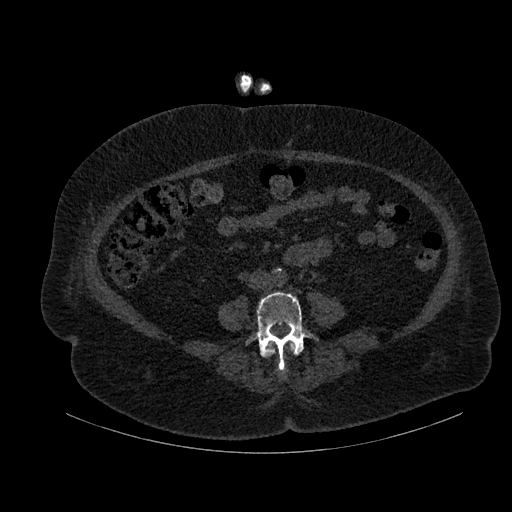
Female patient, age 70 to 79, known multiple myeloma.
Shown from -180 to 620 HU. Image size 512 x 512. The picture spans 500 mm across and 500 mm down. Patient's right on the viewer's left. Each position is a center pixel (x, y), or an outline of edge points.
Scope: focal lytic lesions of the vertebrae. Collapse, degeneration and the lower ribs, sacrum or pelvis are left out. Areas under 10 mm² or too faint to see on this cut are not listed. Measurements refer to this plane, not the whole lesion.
CT, axial slice, full field of view, conventional image; non-contrast, dual-layer spectral CT.
Lumbar spine.
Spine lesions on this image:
No lytic lesion was outlined on this cut.